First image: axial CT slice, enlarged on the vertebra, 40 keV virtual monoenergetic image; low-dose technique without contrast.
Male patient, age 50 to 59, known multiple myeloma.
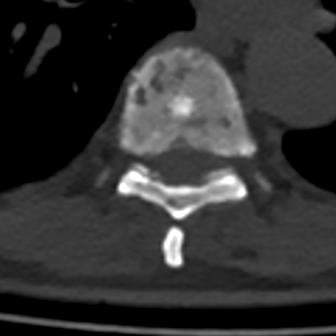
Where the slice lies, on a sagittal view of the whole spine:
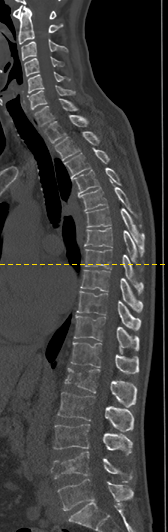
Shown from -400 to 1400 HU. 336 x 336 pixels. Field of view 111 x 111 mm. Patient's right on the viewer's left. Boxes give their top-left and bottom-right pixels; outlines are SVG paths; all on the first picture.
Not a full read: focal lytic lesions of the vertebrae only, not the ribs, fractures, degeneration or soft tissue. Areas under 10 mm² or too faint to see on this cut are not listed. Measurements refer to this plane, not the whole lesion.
The slice cuts parts of T7 and T8.
Vertebra: x1=119 y1=48 x2=247 y2=218.
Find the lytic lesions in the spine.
Lytic lesion, 5 x 3 mm, at x1=136 y1=88 x2=144 y2=103.
In all, one lytic lesion on this image.